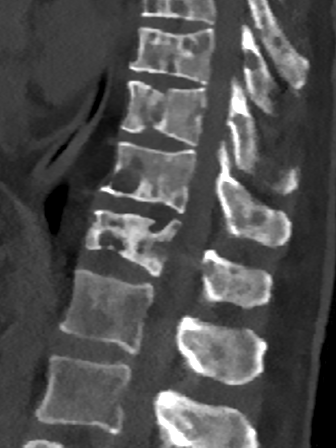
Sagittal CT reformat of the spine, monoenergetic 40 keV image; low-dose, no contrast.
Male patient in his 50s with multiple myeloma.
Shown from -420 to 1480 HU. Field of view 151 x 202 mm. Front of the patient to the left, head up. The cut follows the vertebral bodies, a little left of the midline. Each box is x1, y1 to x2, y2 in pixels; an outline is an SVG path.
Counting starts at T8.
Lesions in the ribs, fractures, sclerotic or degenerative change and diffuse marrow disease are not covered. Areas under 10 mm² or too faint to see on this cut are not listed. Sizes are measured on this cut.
The image shows T8 to L3.
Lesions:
Partly visible lytic lesion, seen as 2 separate areas, x1=170 y1=0 x2=187 y2=14 and x1=142 y1=0 x2=156 y2=11. 12 x 8 mm lytic lesion, seen as 3 separate areas, of which the first was measured, x1=183 y1=35 x2=208 y2=53, x1=149 y1=54 x2=158 y2=68 and x1=167 y1=55 x2=174 y2=72. Lytic lesion, 8 x 6 mm, at x1=243 y1=53 x2=256 y2=69. Lytic lesion, 11 x 6 mm, at x1=144 y1=109 x2=163 y2=128. 18 x 12 mm lytic lesion, at x1=112 y1=156 x2=142 y2=192. Lytic lesion, 12 x 8 mm, at x1=99 y1=232 x2=124 y2=250. Lytic lesion, 8 x 6 mm, seen as 3 separate areas, of which the first was measured, x1=152 y1=242 x2=167 y2=258, x1=138 y1=241 x2=147 y2=251 and x1=149 y1=226 x2=160 y2=231.
Summary: seven lytic lesions.